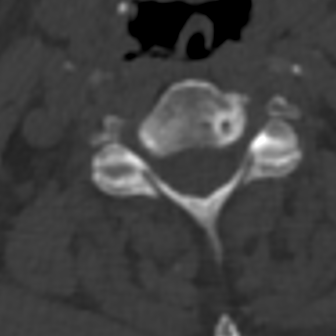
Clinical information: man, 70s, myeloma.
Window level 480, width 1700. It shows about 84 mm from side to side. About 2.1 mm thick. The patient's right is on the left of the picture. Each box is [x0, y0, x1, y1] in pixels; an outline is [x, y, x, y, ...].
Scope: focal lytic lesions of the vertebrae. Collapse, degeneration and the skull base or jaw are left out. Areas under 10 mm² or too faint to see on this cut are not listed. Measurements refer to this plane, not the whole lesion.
Spine CT, axial close-up, conventional reconstruction; low-dose technique without contrast.
The slice lies in the cervical spine.
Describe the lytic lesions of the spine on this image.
No lytic lesion was outlined on this cut.